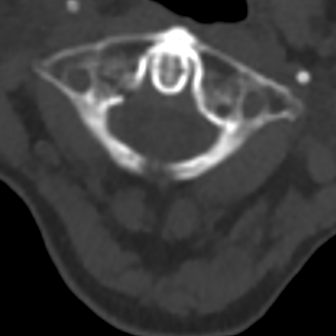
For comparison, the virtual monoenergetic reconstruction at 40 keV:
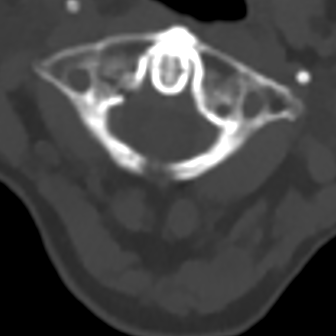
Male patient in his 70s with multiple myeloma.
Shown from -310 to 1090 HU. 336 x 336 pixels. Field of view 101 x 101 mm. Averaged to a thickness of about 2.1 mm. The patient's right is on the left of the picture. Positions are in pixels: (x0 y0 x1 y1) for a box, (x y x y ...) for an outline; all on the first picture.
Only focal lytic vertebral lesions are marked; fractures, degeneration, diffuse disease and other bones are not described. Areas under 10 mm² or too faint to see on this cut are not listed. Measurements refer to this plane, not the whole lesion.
Top picture: spine CT, axial close-up, standard (polyenergetic) image; unenhanced low-dose dual-energy scan.
The slice cuts parts of C1 and C2.
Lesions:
Focal lytic lesion, 13 mm, at (107 43 150 55). 10 mm focal lytic lesion, outline (206 56 225 63 232 73 221 77 215 68 209 68 205 64). 8 mm focal lytic lesion, at (266 89 285 110).
Total: three focal lytic lesions. The largest measures 13 mm.